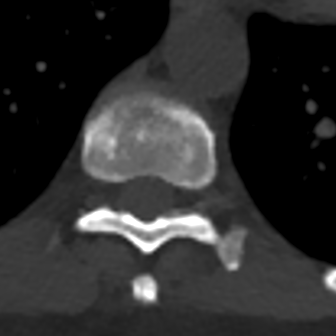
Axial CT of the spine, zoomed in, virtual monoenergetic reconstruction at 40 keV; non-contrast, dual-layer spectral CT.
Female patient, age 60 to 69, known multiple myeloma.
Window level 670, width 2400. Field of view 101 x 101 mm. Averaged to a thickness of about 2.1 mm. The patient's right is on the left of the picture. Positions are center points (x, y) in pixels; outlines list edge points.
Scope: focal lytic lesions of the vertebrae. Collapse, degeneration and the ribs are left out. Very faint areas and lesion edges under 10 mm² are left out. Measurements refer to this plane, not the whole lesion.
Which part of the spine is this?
Thoracic spine.
The slice cuts parts of T9 and T10.
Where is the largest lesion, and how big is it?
No lytic lesion is recorded on this cut.